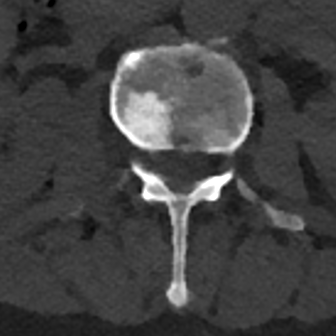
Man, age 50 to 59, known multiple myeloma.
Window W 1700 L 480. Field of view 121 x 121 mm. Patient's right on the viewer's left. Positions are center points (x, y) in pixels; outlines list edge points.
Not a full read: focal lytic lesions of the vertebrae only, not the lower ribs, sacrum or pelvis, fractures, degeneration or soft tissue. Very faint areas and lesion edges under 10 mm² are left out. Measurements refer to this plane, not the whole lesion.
Axial CT of the spine, zoomed in, 40 keV virtual monoenergetic image; low-dose, no contrast.
Region: lumbar spine.
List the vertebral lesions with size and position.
- 7 by 5 mm focal lytic lesion, at center (194, 69).